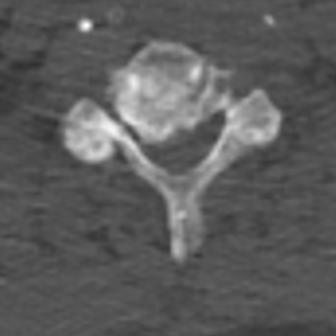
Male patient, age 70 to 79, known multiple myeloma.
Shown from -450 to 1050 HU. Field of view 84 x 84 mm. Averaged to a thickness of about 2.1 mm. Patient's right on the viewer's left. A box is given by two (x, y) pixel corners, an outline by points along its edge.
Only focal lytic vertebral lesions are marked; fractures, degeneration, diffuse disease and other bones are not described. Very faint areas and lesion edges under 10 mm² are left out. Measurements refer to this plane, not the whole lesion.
Axial CT of the spine, zoomed in, standard (polyenergetic) image; non-contrast, dual-layer spectral CT.
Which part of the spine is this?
Cervical spine.
Levels in the slice: C3 and C4.
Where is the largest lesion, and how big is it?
No focal lytic lesion is marked on this image.